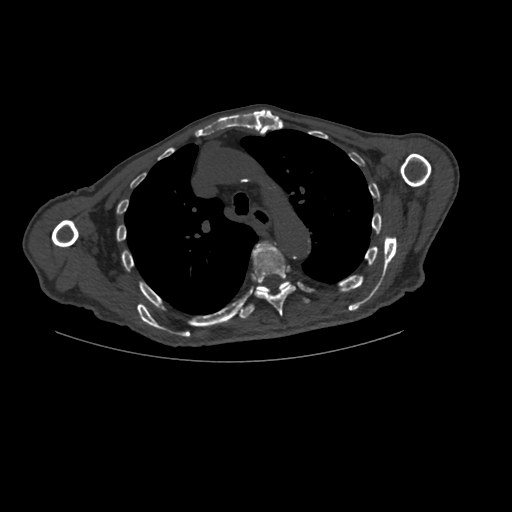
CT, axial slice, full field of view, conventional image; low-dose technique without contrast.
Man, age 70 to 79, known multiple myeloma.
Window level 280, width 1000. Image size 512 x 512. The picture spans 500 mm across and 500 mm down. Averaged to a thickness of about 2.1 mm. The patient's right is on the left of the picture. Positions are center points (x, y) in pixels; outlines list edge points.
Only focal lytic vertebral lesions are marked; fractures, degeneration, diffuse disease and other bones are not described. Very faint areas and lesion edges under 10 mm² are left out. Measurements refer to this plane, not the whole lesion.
The slice lies in the thoracic spine.
Findings:
No lytic lesion is recorded on this cut.